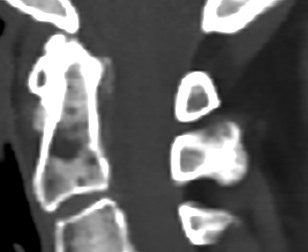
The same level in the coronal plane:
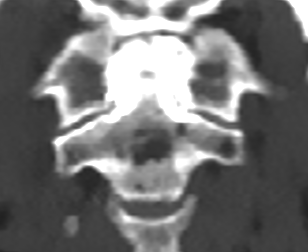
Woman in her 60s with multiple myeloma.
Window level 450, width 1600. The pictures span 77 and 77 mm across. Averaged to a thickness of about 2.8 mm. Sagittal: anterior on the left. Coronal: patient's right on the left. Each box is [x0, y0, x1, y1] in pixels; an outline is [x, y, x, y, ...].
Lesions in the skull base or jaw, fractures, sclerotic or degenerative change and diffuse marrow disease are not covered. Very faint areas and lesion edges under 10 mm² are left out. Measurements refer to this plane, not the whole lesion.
Spine CT, one level in sagittal and coronal reformats, virtual monoenergetic reconstruction at 40 keV; low-dose, no contrast.
The pictures show the cervical spine.
Centered on C2. Also in view: C1 and C3.
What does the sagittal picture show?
Focal lytic lesion, 9 mm, outline [59, 128, 71, 129, 74, 137, 81, 142, 77, 155, 68, 161, 49, 152, 52, 138].
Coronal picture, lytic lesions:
11 mm focal lytic lesion, outline [138, 129, 160, 129, 168, 133, 171, 137, 170, 152, 158, 161, 149, 158, 143, 164, 136, 164, 131, 147, 136, 141, 134, 133].
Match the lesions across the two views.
Sagittal [49, 128, 81, 161] matches coronal [131, 129, 171, 164]; AP 8 mm, transverse 10 mm, craniocaudal 9 mm.